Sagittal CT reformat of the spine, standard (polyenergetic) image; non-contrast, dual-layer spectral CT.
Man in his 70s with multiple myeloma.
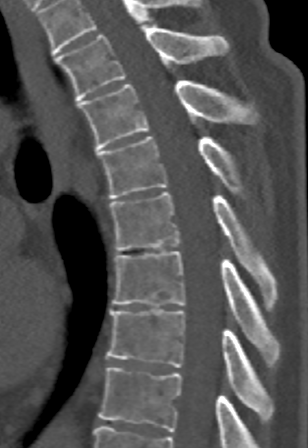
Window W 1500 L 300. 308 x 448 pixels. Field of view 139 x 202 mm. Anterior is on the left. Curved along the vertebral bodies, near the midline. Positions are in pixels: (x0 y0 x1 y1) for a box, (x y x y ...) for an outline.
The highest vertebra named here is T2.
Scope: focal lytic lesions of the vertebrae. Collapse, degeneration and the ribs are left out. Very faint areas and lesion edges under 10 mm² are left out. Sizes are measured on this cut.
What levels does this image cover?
The image shows T2 to T10.
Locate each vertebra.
T2: (36 0 200 54); T3: (55 26 228 99); T4: (77 81 256 149); T5: (97 137 243 197); T6: (110 192 276 308); T7: (112 252 278 365); T8: (107 311 273 420); T9: (98 368 258 447); T10: (92 425 174 447)
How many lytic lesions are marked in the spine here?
One focal lytic lesion.
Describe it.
5 x 3 mm focal lytic lesion, at (160 292 169 298).